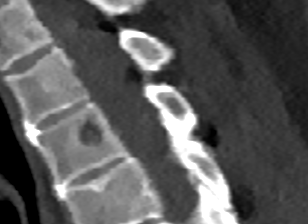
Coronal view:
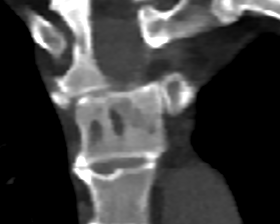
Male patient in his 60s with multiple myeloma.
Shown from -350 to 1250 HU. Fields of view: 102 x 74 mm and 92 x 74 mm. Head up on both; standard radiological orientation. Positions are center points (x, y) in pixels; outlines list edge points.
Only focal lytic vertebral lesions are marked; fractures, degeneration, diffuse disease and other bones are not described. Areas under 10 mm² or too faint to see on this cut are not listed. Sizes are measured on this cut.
Spine CT, one level in sagittal and coronal reformats, virtual monoenergetic reconstruction at 40 keV; non-contrast, dual-layer spectral CT.
The pictures show the thoracic spine.
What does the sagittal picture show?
9 x 8 mm osteolytic lesion, outline (88, 120) (96, 124) (101, 133) (101, 139) (96, 144) (83, 144) (78, 137) (78, 128).
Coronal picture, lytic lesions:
- 9 x 4 mm osteolytic lesion, at center (95, 133).
- 9 x 4 mm osteolytic lesion, at center (116, 122).
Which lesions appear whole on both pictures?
Sagittal center (89, 132) matches coronal center (116, 122).